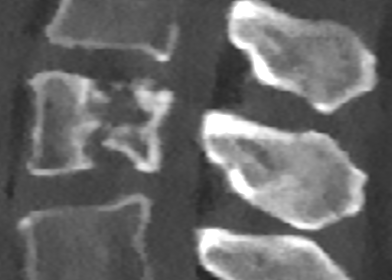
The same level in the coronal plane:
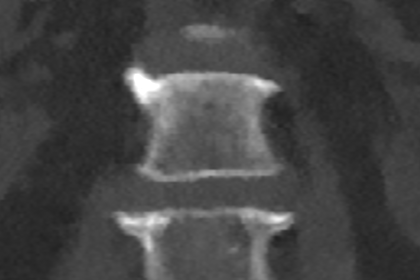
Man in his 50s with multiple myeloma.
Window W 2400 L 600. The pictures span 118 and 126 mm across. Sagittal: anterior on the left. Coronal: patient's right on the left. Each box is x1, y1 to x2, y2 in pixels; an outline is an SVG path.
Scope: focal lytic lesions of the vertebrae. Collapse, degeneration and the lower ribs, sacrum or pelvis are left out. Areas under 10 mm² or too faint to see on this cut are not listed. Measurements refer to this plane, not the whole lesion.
Spine CT, one level in sagittal and coronal reformats, virtual monoenergetic reconstruction at 40 keV; low-dose technique without contrast.
Lumbar spine.
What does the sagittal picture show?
- Focal osteolytic lesion, 8 mm, at x1=40 y1=145 x2=62 y2=168.
- Focal osteolytic lesion, 15 mm, seen as 2 separate areas, of which the first was measured, x1=98 y1=90 x2=146 y2=126 and outline M100 129L107 130L101 145L109 151L120 152L127 162L101 165L84 151L87 138Z.
- Focal osteolytic lesion, 7 mm, at x1=130 y1=137 x2=146 y2=156.
- Focal osteolytic lesion, partly visible, at x1=109 y1=233 x2=143 y2=279.
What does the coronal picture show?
Focal osteolytic lesion, 10 mm, at x1=189 y1=146 x2=221 y2=169.
Focal osteolytic lesion, 13 mm, at x1=226 y1=219 x2=250 y2=261.
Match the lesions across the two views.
Sagittal x1=40 y1=145 x2=62 y2=168 matches coronal x1=189 y1=146 x2=221 y2=169; AP 7 mm, transverse 10 mm, craniocaudal 7 mm.